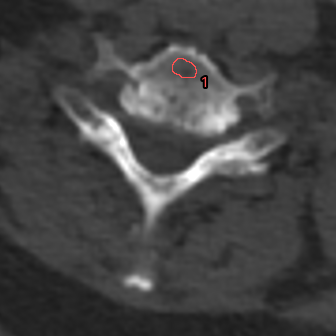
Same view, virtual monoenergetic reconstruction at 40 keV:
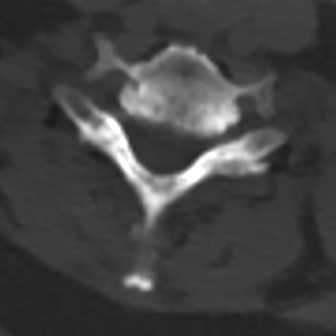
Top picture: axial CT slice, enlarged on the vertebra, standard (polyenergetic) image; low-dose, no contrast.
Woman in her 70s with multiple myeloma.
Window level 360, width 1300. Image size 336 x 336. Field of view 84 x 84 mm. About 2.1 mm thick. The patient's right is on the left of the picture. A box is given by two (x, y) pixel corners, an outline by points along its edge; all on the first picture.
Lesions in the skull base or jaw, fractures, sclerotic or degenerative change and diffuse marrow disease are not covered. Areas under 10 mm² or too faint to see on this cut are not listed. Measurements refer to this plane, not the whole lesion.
Region: cervical spine.
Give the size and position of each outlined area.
1. 6 by 4 mm focal osteolytic lesion, at (173, 59)-(195, 76).